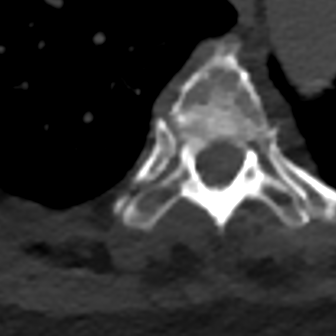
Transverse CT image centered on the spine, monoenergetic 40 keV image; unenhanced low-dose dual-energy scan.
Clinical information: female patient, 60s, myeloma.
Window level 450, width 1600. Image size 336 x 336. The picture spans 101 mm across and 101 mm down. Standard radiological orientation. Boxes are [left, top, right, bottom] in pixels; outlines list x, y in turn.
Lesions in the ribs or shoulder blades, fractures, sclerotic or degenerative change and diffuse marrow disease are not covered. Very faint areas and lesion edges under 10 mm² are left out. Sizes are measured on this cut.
Region: thoracic spine.
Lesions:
23 x 13 mm focal osteolytic lesion, outline [215, 69, 236, 74, 234, 84, 238, 91, 249, 93, 256, 110, 255, 117, 248, 117, 234, 102, 237, 97, 236, 91, 226, 91, 222, 85, 212, 88, 206, 104, 195, 102, 183, 107, 182, 100, 186, 93, 202, 80, 209, 82, 211, 72].
Summary: one focal osteolytic lesion.